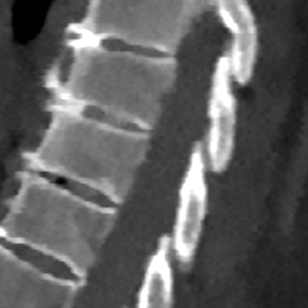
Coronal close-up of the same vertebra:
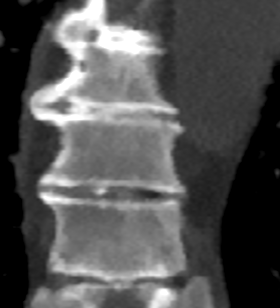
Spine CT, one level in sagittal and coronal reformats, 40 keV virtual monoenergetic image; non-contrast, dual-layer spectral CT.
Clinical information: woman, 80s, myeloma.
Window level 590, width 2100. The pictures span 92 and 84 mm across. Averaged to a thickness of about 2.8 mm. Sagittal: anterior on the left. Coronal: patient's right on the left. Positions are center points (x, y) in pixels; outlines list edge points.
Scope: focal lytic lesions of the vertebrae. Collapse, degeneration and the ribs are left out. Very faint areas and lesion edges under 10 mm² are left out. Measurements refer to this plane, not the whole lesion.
Region: thoracic spine.
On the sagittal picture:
No lytic lesion was outlined on this cut.
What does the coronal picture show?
No lytic lesion was outlined on this cut.